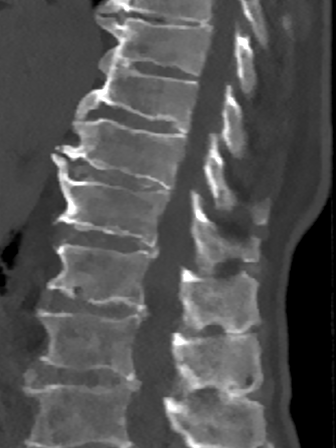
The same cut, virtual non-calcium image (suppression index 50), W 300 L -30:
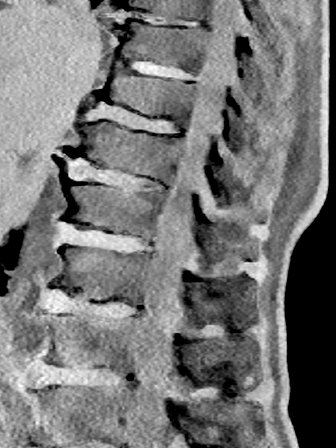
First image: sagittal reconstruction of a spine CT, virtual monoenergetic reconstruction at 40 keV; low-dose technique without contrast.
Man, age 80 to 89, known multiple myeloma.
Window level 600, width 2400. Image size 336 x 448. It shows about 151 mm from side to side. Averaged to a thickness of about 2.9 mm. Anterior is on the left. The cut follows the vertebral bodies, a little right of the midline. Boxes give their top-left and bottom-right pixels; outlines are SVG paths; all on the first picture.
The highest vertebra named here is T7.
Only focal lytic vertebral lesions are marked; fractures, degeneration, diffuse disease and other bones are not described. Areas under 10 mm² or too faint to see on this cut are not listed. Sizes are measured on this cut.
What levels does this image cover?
Levels shown: T7 to L2.
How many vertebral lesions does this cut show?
No lytic lesion is recorded on this cut.